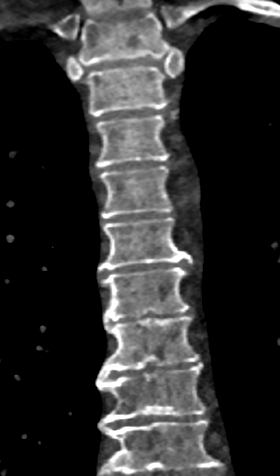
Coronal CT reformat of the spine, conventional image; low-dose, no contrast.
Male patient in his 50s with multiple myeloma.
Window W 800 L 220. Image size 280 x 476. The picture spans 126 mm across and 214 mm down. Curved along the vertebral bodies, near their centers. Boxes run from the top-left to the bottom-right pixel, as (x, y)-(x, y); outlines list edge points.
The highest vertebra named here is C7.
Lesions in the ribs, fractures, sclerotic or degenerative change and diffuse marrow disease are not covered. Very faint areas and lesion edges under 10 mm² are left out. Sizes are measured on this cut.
Levels shown: C7 to T9.
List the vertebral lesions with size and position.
Focal osteolytic lesion, 11 x 5 mm, at (86, 24)-(97, 47). 5 x 4 mm focal osteolytic lesion, at (129, 36)-(139, 47). 5 x 3 mm focal osteolytic lesion, at (117, 183)-(124, 193). 5 x 4 mm focal osteolytic lesion, at (149, 247)-(159, 255). Focal osteolytic lesion, 9 x 5 mm, at (158, 282)-(172, 299). Focal osteolytic lesion, 6 x 4 mm, at (154, 346)-(163, 359). 5 x 4 mm focal osteolytic lesion, at (169, 331)-(178, 339).
Total: seven focal osteolytic lesions. Largest: 11 x 5 mm.